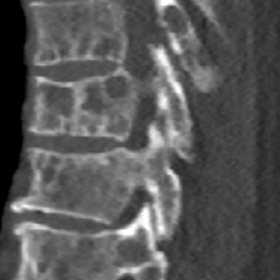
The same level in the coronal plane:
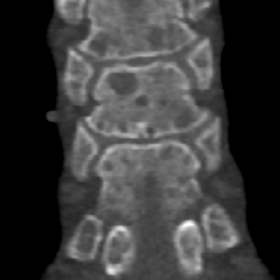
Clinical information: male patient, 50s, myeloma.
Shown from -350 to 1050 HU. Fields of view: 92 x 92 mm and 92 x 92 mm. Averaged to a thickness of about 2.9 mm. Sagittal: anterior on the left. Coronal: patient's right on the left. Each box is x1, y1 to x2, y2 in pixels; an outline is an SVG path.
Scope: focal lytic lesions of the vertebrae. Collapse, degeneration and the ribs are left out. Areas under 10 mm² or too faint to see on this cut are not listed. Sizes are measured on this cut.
Two enlarged CT reformats of a vertebra, sagittal then coronal, conventional image; low-dose technique without contrast.
Thoracic spine.
Centered on T8. Neighbors in view: T7, T9 and T10.
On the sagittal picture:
[{"label": "focal osteolytic lesion", "size": "8 mm", "location": "x1=94 y1=38 x2=115 y2=56"},
{"label": "focal osteolytic lesion", "size": "11 mm", "location": "x1=46 y1=86 x2=71 y2=115"},
{"label": "focal osteolytic lesion", "size": "10 mm", "location": "x1=84 y1=84 x2=103 y2=112"},
{"label": "focal osteolytic lesion", "size": "8 mm", "location": "x1=105 y1=76 x2=125 y2=97"},
{"label": "focal osteolytic lesion", "size": "8 mm", "location": "seen as 2 separate areas, of which the first was measured, x1=43 y1=159 x2=56 y2=181 and x1=58 y1=173 x2=70 y2=189"},
{"label": "focal osteolytic lesion", "size": "partly visible", "location": "x1=55 y1=262 x2=68 y2=279"}]
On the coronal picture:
[{"label": "focal osteolytic lesion", "size": "8 mm", "location": "x1=89 y1=33 x2=109 y2=55"},
{"label": "focal osteolytic lesion", "size": "7 mm", "location": "x1=147 y1=28 x2=162 y2=48"},
{"label": "focal osteolytic lesion", "size": "9 mm", "location": "x1=109 y1=73 x2=135 y2=94"},
{"label": "focal osteolytic lesion", "size": "6 mm", "location": "x1=177 y1=112 x2=191 y2=126"}]
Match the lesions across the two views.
Sagittal x1=105 y1=76 x2=125 y2=97 matches coronal x1=109 y1=73 x2=135 y2=94; AP 7 mm, transverse 9 mm, craniocaudal 7 mm.